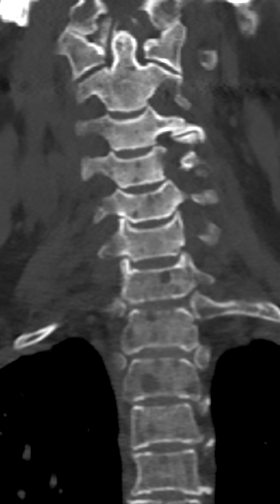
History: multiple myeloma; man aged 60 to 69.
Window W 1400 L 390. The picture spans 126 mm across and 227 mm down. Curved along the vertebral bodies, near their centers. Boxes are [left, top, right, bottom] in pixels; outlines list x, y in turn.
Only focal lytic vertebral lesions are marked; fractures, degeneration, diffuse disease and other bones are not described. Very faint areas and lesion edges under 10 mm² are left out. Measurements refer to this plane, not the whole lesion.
Coronal reconstruction of a spine CT, standard (polyenergetic) image; low-dose technique without contrast.
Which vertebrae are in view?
Vertebrae in view: C1 to T5.
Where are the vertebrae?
C1: [57, 21, 217, 79]
C2: [77, 30, 189, 111]
C3: [74, 106, 204, 150]
C4: [81, 133, 203, 186]
C5: [94, 180, 217, 222]
C6: [98, 212, 219, 261]
C7: [120, 253, 213, 304]
T1: [120, 307, 197, 353]
T2: [123, 357, 199, 401]
T3: [130, 404, 201, 449]
T4: [131, 450, 208, 494]
T5: [129, 500, 199, 503]
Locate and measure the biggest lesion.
12 x 4 mm focal lytic lesion, at [183, 456, 192, 482].
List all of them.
- 6 x 5 mm focal lytic lesion, at [158, 271, 169, 283].
- 5 x 5 mm focal lytic lesion, at [146, 310, 156, 320].
- 11 x 8 mm focal lytic lesion, at [140, 374, 159, 391].
- 8 x 6 mm focal lytic lesion, at [184, 381, 199, 393].
- 5 x 4 mm focal lytic lesion, at [148, 424, 156, 434].
- 12 x 4 mm focal lytic lesion, at [183, 456, 192, 482].